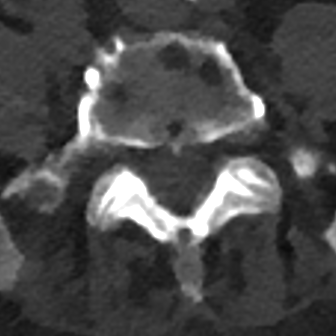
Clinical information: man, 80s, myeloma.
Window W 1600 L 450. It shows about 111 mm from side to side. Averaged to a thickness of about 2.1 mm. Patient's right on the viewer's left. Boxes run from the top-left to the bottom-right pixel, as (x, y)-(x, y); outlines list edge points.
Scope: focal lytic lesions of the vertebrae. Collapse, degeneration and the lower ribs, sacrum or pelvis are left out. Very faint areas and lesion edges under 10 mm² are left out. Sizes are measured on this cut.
Transverse CT image centered on the spine, 40 keV virtual monoenergetic image; low-dose, no contrast.
The slice lies in the lumbar spine.
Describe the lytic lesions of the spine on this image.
7 by 6 mm focal osteolytic lesion, at (109, 83)-(127, 102). Focal osteolytic lesion, 11 by 7 mm, seen as 2 separate areas, of which the first was measured, outline (168, 45) (179, 45) (189, 54) (188, 67) (165, 67) (158, 60) (158, 52) and outline (206, 57) (216, 64) (222, 76) (222, 81) (218, 85) (209, 85) (196, 71). 6 by 5 mm focal osteolytic lesion, at (167, 119)-(183, 136).
In all, three focal osteolytic lesions on this image. Largest: 11 by 7 mm.